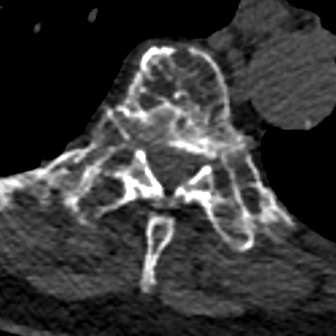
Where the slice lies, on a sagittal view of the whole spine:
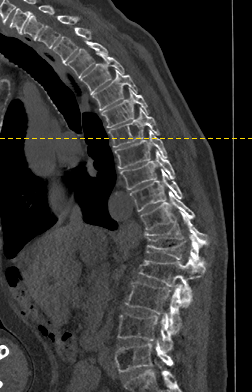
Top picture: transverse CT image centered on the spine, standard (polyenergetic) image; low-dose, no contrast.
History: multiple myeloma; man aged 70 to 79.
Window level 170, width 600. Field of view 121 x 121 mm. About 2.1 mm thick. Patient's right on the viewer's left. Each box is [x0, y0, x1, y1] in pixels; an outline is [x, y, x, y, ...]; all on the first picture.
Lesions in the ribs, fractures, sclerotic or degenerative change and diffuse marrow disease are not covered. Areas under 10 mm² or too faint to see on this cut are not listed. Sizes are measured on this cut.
The slice cuts parts of T7 and T8.
Lesions:
[{"label": "focal lytic lesion", "size": "22 x 11 mm", "location": "seen as 2 separate areas, of which the first was measured, outline [182, 49, 194, 59, 209, 65, 215, 75, 215, 79, 210, 82, 209, 87, 201, 86, 199, 88, 203, 97, 209, 96, 209, 102, 205, 105, 195, 102, 186, 87, 187, 81, 194, 79, 199, 71, 196, 68, 179, 67, 173, 58, 173, 55] and outline [152, 68, 157, 68, 174, 85, 174, 90, 171, 98, 155, 94, 155, 104, 146, 108, 140, 104, 140, 96, 150, 93, 144, 81, 153, 80]", "density": "about -10 HU inside"}]